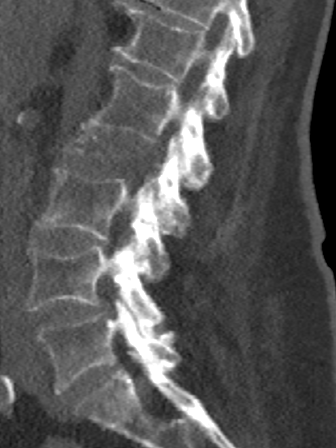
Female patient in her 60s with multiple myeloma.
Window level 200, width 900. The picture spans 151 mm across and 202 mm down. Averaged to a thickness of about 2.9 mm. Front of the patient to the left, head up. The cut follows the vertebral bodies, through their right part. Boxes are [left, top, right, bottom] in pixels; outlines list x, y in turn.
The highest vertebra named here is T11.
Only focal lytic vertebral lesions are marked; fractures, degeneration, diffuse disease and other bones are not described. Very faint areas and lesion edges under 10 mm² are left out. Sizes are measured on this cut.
Spine CT, sagittal reformat, virtual monoenergetic reconstruction at 80 keV; low-dose, no contrast.
The image shows T11 to L5.
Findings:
Focal lytic lesion, 12 by 10 mm, at [105, 101, 128, 125].
Focal lytic lesion, 27 by 14 mm, at [59, 177, 117, 208].